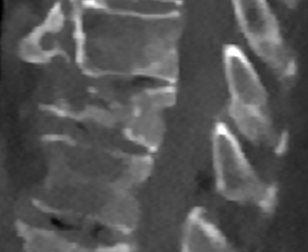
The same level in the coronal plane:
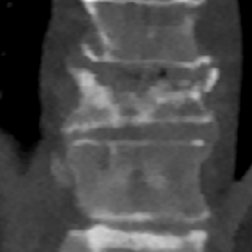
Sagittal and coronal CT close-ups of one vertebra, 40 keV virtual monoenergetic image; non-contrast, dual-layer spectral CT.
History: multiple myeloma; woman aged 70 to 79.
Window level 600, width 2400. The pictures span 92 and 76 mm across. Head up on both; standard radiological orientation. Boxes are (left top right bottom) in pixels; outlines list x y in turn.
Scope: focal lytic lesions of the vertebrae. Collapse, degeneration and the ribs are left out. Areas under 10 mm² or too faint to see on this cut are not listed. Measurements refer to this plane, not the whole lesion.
The pictures show the thoracic and lumbar spine.
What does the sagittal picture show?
0.6 x 0.4 cm lytic lesion, at (82 14 101 31). 1.4 x 0.7 cm lytic lesion, at (60 86 105 110). 1.4 x 0.5 cm lytic lesion, outline (114 86 139 86 143 87 143 91 130 92 129 101 120 103 109 95 113 92 111 90 97 88).
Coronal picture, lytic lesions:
1.0 x 0.6 cm lytic lesion, outline (90 24 96 27 101 51 98 55 88 44 79 41 85 36). 1.0 x 0.5 cm lytic lesion, outline (146 8 153 15 167 10 173 18 167 25 162 24 157 17 147 24 141 17). 1.8 x 0.6 cm lytic lesion, outline (99 74 126 74 136 80 154 80 156 83 137 95 132 91 118 91 109 79 99 79).
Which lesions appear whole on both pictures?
Sagittal (82 14 101 31) matches coronal (141 8 173 25); AP 6 mm, transverse 10 mm, craniocaudal 5 mm.
Sagittal (97 86 143 103) matches coronal (98 74 156 95); AP 14 mm, transverse 18 mm, craniocaudal 6 mm.